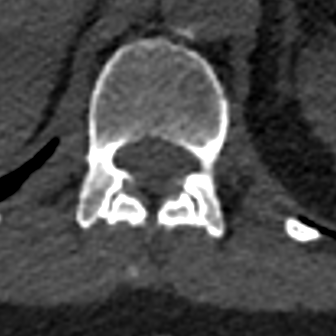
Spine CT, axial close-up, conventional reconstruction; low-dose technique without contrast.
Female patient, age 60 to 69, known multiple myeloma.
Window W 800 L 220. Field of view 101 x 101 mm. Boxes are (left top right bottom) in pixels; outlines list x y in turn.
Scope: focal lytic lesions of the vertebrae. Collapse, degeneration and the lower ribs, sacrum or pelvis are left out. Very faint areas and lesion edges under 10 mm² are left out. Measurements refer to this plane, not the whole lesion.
The slice lies in the thoracic and lumbar spine.
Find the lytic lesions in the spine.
Focal osteolytic lesion, 1.3 x 0.5 cm, at (191 71 209 112).